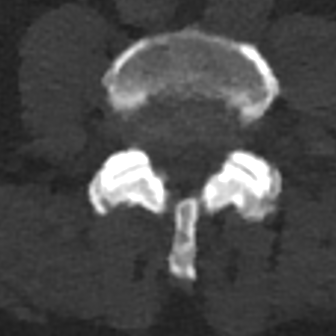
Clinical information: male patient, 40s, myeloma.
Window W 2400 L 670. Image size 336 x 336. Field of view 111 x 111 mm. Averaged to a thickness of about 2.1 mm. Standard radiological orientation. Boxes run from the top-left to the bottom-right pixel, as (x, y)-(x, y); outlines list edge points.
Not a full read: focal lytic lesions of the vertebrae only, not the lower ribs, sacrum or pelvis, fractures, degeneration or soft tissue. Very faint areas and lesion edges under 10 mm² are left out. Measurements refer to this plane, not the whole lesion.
Transverse CT image centered on the spine, monoenergetic 40 keV image; low-dose, no contrast.
The slice lies in the lumbar spine.
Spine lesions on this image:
No focal lytic lesion is marked on this image.